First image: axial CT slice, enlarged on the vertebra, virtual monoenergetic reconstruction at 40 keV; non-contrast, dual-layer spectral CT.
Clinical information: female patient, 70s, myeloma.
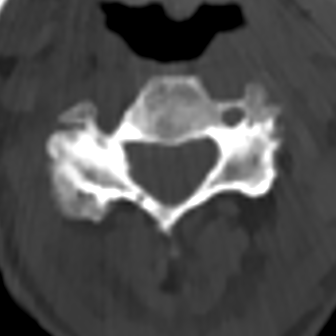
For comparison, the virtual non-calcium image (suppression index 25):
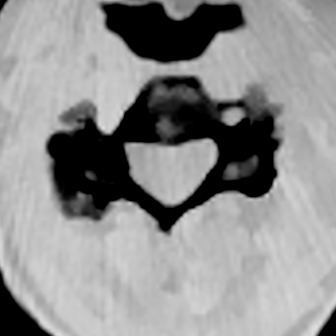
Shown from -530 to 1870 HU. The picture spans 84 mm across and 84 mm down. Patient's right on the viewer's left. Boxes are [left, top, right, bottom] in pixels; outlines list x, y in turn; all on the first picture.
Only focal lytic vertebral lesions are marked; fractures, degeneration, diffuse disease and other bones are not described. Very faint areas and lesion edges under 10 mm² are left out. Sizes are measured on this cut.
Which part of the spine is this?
The slice lies in the cervical spine.
The slice passes through C3.
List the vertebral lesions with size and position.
No lytic lesion was outlined on this cut.